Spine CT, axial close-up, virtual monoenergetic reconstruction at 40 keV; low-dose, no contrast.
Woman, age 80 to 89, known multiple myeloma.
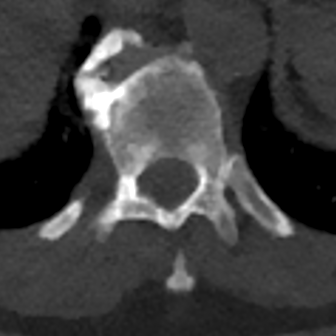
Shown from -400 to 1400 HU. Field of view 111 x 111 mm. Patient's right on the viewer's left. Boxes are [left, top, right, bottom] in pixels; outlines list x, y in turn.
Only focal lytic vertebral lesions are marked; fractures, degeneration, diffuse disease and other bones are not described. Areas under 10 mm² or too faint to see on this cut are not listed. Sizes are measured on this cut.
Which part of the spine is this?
Region: thoracic spine.
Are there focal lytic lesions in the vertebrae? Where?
No lytic lesion was outlined on this cut.